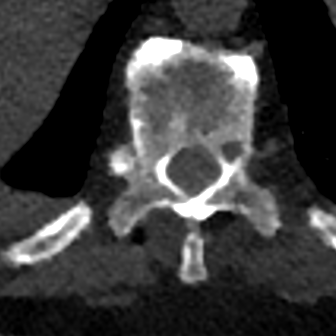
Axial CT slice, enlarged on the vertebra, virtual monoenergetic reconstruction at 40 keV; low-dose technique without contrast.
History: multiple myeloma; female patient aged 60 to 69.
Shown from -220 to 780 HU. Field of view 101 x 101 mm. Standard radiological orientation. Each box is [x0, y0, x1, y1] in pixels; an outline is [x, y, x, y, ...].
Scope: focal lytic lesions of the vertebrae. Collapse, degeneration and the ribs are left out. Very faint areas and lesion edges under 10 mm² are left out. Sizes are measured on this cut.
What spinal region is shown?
Thoracic spine.
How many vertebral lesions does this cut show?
Two focal lytic lesions.
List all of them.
- 15 by 10 mm focal lytic lesion, at [167, 62, 215, 99].
- 7 by 6 mm focal lytic lesion, at [222, 141, 243, 159].